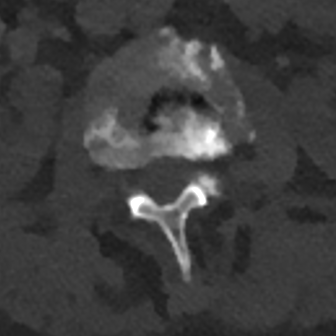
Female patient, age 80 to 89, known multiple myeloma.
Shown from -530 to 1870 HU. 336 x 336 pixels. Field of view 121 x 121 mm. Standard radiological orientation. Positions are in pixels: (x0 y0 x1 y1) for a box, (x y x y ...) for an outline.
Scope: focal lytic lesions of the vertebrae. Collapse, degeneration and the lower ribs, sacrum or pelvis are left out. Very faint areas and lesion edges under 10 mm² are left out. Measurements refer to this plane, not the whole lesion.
Axial CT of the spine, zoomed in, monoenergetic 40 keV image; low-dose, no contrast.
Region: lumbar spine.
Vertebra: (84 117 226 276).
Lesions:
No lytic lesion was outlined on this cut.